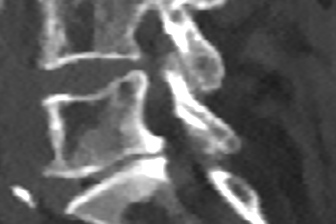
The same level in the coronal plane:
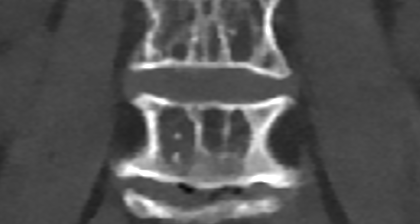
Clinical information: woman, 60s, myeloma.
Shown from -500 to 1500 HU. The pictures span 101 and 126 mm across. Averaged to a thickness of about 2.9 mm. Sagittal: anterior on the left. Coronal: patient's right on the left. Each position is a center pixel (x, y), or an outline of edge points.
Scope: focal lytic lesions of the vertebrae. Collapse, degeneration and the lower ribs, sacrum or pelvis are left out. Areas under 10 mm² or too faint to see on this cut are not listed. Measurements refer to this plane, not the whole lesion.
Sagittal and coronal CT close-ups of one vertebra, 40 keV virtual monoenergetic image; non-contrast, dual-layer spectral CT.
Lumbar spine.
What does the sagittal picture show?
- Partly shown osteolytic lesion, at center (79, 25).
- 2.0 x 1.1 cm osteolytic lesion, outline (99, 100) (105, 100) (106, 104) (100, 113) (98, 124) (80, 135) (74, 153) (67, 154) (62, 109) (73, 102) (94, 105).
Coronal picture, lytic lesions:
Partly shown osteolytic lesion, in 5 parts, center (242, 30), center (175, 24), center (214, 42), center (179, 50) and center (268, 61).
1.8 x 1.3 cm osteolytic lesion, in 2 parts (size of the first), center (225, 130) and center (176, 134).